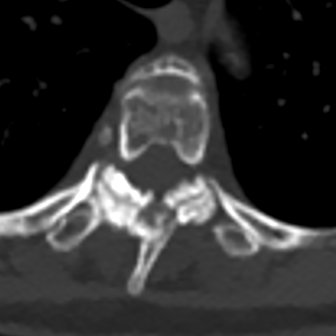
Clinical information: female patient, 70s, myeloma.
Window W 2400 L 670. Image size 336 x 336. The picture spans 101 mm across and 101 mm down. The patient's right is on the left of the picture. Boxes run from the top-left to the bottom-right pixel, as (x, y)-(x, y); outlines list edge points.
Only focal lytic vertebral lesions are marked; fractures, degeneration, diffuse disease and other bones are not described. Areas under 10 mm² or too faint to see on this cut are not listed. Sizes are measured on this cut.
Axial CT slice, enlarged on the vertebra, virtual monoenergetic reconstruction at 40 keV; non-contrast, dual-layer spectral CT.
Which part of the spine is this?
Region: thoracic spine.
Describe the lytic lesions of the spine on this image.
- 0.5 x 0.3 cm lytic lesion, at (131, 134)-(146, 146).
- 0.5 x 0.3 cm lytic lesion, at (161, 123)-(176, 137).